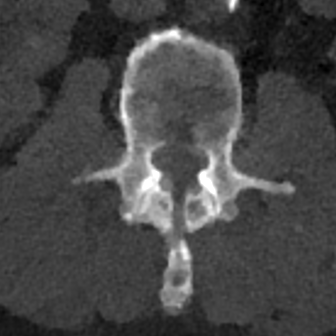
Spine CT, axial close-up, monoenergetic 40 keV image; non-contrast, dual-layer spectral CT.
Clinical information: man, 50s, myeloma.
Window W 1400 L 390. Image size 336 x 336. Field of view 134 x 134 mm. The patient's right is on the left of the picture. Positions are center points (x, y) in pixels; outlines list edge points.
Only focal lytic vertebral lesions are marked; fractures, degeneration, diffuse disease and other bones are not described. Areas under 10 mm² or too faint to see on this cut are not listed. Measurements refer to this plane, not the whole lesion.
Region: lumbar spine.
Levels in the slice: L2 and L3.
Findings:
No focal lytic lesion is marked on this image.